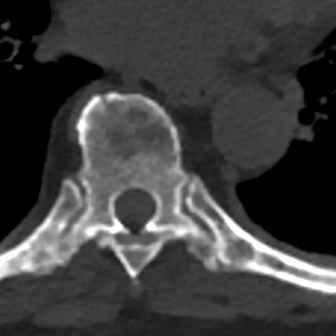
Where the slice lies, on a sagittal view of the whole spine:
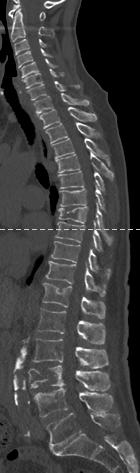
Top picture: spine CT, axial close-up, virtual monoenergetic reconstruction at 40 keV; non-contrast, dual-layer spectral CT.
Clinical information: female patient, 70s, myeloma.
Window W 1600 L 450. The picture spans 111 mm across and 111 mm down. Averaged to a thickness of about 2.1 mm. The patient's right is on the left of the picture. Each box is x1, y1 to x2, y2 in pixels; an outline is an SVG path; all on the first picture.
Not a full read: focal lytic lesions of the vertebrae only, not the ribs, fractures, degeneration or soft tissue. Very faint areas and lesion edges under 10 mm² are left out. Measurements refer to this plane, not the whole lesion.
Levels in the slice: T8 and T9.
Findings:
Osteolytic lesion, 21 x 11 mm, outline M154 121H157L159 126L170 134V139L162 142L157 139L154 148L152 142L149 148L142 142L140 149L128 158L122 156L120 145L110 143L106 136L107 130L119 132L122 128L126 134H134L138 128L147 127Z. Osteolytic lesion, 6 x 3 mm, at x1=130 y1=109 x2=148 y2=119.
Summary: two osteolytic lesions. The largest measures 21 x 11 mm.